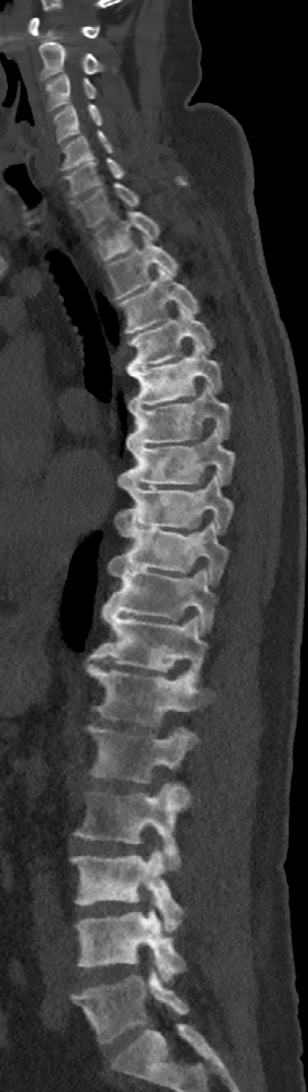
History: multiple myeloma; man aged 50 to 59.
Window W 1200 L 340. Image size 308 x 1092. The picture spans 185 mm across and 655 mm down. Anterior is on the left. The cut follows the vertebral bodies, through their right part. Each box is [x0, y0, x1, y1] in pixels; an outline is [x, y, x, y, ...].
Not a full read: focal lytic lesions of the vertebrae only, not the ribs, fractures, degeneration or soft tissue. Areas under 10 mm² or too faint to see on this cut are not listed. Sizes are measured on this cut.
Sagittal CT reformat of the spine, monoenergetic 80 keV image; unenhanced low-dose dual-energy scan.
Levels shown: C1 to L5.
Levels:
C1: [28, 18, 99, 38]; C2: [39, 41, 99, 77]; C3: [46, 73, 95, 110]; C4: [54, 105, 101, 141]; C5: [61, 130, 112, 170]; C6: [64, 159, 123, 196]; C7: [71, 178, 185, 226]; T1: [95, 210, 159, 259]; T2: [106, 239, 177, 299]; T3: [119, 269, 198, 332]; T4: [127, 309, 214, 371]; T5: [128, 344, 221, 406]; T6: [129, 386, 229, 442]; T7: [127, 429, 234, 484]; T8: [118, 472, 234, 533]; T9: [108, 510, 227, 584]; T10: [103, 564, 216, 633]; T11: [88, 616, 208, 683]; T12: [88, 666, 214, 727]; L1: [88, 727, 198, 799]; L2: [74, 783, 186, 868]; L3: [70, 849, 181, 929]; L4: [75, 911, 185, 980]; L5: [71, 972, 188, 1042]
Spine lesions on this image:
Focal lytic lesion, 9 x 6 mm, at [79, 169, 93, 178]. 12 x 9 mm focal lytic lesion, at [100, 221, 118, 235]. Focal lytic lesion, 7 x 4 mm, at [132, 264, 139, 273]. 7 x 5 mm focal lytic lesion, at [153, 288, 161, 299]. 14 x 8 mm focal lytic lesion, at [95, 812, 107, 833]. 10 x 5 mm focal lytic lesion, at [89, 1000, 98, 1013].
Total: six focal lytic lesions. Largest: 14 x 8 mm.